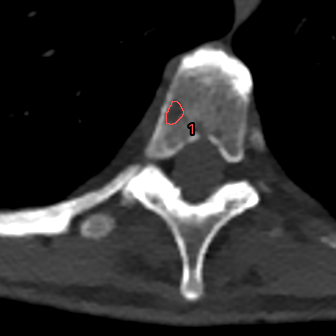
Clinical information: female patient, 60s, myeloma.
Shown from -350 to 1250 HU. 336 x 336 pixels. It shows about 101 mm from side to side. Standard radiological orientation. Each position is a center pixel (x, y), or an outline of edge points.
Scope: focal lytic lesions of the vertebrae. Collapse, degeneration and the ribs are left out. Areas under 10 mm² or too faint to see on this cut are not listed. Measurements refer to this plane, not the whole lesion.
Transverse CT image centered on the spine, 40 keV virtual monoenergetic image; unenhanced low-dose dual-energy scan.
The slice lies in the thoracic spine.
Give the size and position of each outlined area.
1. 0.7 x 0.4 cm lytic lesion, at center (174, 112).